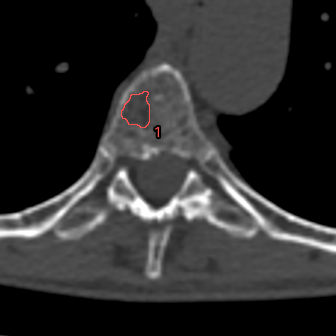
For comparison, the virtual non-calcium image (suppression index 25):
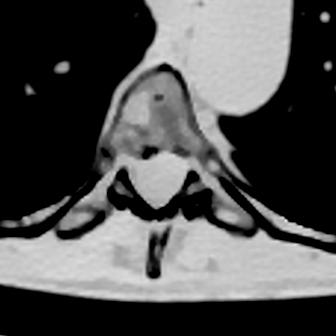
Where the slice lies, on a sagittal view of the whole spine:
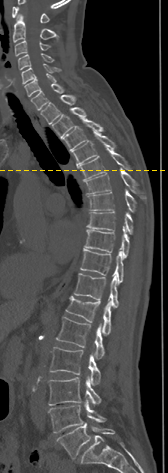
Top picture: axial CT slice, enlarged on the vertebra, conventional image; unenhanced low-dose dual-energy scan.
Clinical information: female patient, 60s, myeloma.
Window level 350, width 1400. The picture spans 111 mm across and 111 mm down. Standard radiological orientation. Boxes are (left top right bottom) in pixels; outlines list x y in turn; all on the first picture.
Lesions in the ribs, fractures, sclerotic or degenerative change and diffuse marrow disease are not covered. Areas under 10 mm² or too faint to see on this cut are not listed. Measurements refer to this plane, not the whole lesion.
The slice cuts parts of T5 and T6.
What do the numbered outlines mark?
1. Focal osteolytic lesion, 12 mm, outline (144 92 147 93 145 101 148 105 148 121 144 126 129 123 123 117 122 111 132 95); attenuation near 10 HU.